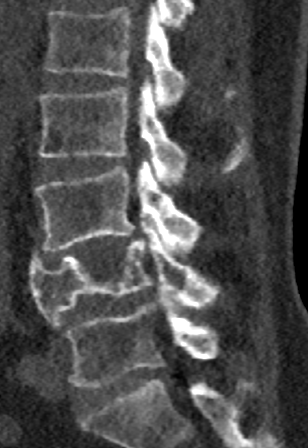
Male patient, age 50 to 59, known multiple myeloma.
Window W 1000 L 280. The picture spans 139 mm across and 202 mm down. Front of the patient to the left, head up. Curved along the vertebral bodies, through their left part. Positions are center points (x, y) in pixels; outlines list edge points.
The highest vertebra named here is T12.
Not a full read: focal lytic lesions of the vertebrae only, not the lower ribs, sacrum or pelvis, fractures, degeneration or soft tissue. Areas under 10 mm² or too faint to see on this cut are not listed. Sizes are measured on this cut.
Sagittal CT reformat of the spine, conventional image; low-dose technique without contrast.
Vertebrae in view: T12 to L5.
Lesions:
- 11 by 7 mm osteolytic lesion, at center (53, 140).
- 12 by 8 mm osteolytic lesion, at center (88, 196).
- 6 by 5 mm osteolytic lesion, at center (47, 282).
- 13 by 6 mm osteolytic lesion, at center (174, 276).
- 8 by 5 mm osteolytic lesion, at center (121, 338).